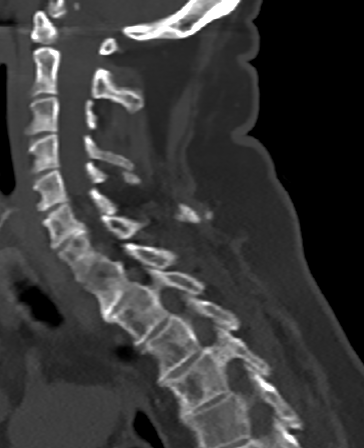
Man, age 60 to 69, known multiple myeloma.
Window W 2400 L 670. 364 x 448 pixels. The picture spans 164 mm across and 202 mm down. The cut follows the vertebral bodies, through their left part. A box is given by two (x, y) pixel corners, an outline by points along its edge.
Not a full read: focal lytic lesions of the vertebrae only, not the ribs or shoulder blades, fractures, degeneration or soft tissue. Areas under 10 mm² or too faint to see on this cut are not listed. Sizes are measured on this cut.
Spine CT, sagittal reformat, monoenergetic 40 keV image; low-dose technique without contrast.
Vertebrae in view: C1 to T6.
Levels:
C1: (31, 11)-(117, 55); C2: (33, 47)-(141, 112); C3: (30, 96)-(95, 132); C4: (29, 134)-(131, 172); C5: (33, 163)-(138, 210); C6: (44, 190)-(116, 247); C7: (59, 205)-(197, 281); T1: (84, 243)-(173, 319); T2: (109, 269)-(201, 342); T3: (146, 295)-(238, 380); T4: (164, 328)-(269, 414); T5: (185, 367)-(299, 447); T6: (238, 420)-(300, 447)
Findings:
[{"label": "focal osteolytic lesion", "size": "7 by 4 mm", "location": "(53, 221)-(62, 234)"},
{"label": "focal osteolytic lesion", "size": "5 by 3 mm", "location": "seen as 2 separate areas, of which the first was measured, (96, 271)-(106, 278) and (97, 282)-(106, 289)"},
{"label": "focal osteolytic lesion", "size": "13 by 5 mm", "location": "(127, 309)-(143, 334)"},
{"label": "focal osteolytic lesion", "size": "8 by 4 mm", "location": "(170, 344)-(182, 357)"},
{"label": "focal osteolytic lesion", "size": "12 by 10 mm", "location": "(179, 375)-(201, 399)"},
{"label": "focal osteolytic lesion", "size": "6 by 4 mm", "location": "(214, 425)-(223, 437)"}]